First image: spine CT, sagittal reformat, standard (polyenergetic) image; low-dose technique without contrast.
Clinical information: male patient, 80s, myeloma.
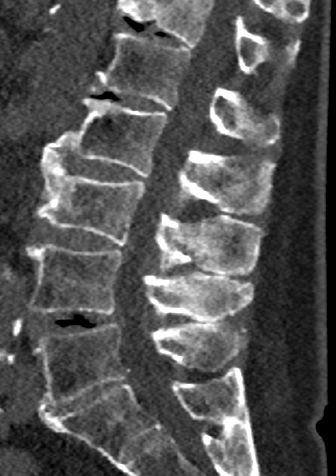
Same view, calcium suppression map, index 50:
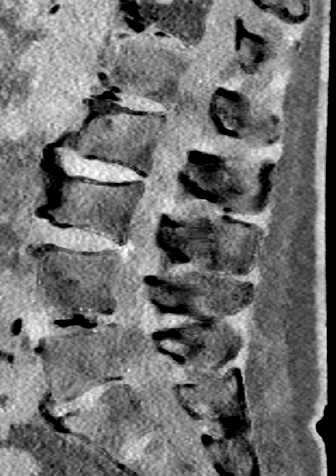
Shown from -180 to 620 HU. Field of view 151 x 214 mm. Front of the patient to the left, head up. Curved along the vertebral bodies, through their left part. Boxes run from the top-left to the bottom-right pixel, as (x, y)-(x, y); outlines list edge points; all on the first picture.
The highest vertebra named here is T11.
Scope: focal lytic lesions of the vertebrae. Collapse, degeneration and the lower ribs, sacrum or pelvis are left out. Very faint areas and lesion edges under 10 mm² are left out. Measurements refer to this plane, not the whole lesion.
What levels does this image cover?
Levels shown: T11 to L5.
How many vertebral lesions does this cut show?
Five focal osteolytic lesions.
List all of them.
Focal osteolytic lesion, 11 x 7 mm, at (125, 52)-(143, 73); attenuation near -20 HU.
Focal osteolytic lesion, 25 x 14 mm, at (82, 114)-(129, 150); attenuation near -10 HU.
Focal osteolytic lesion, 14 x 10 mm, at (71, 185)-(100, 206); attenuation near 60 HU.
Focal osteolytic lesion, 9 x 7 mm, at (37, 287)-(52, 306); attenuation near -10 HU.
Focal osteolytic lesion, 14 x 9 mm, at (51, 362)-(75, 391); attenuation near -40 HU.